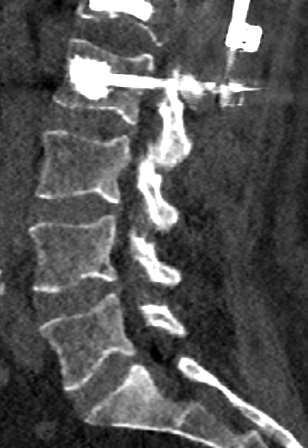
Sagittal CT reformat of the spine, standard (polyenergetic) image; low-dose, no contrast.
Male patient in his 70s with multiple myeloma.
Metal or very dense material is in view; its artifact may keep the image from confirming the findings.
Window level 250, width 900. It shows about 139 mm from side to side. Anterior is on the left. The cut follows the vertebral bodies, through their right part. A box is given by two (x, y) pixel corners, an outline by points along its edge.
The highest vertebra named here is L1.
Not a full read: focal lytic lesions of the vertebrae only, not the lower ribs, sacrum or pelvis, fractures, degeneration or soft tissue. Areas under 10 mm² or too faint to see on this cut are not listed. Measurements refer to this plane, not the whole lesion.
The image shows L1 to L5.
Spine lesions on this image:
No focal lytic lesion is marked on this image.